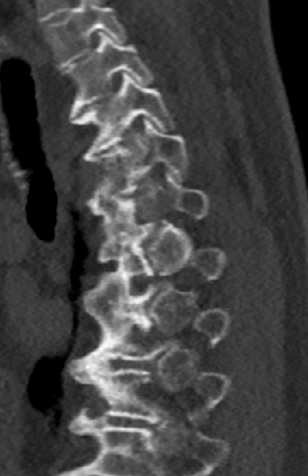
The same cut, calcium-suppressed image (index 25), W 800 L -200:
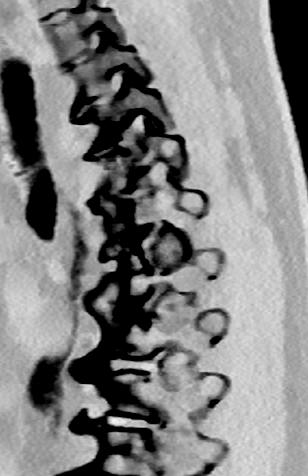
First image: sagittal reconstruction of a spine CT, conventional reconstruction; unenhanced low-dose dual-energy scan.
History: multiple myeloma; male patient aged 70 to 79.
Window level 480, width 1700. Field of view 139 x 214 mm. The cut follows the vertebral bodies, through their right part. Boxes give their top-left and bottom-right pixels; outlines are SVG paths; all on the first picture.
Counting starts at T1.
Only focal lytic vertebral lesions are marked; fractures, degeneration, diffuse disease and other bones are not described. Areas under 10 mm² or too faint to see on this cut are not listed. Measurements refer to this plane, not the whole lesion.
Levels shown: T1 to T10.
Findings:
- Focal osteolytic lesion, 5 by 4 mm, at x1=67 y1=22 x2=76 y2=31.
- Focal osteolytic lesion, 18 by 4 mm, seen as 2 separate areas, of which the first was measured, x1=84 y1=165 x2=124 y2=173 and x1=116 y1=178 x2=124 y2=185.
- Focal osteolytic lesion, 7 by 6 mm, at x1=108 y1=432 x2=120 y2=445.